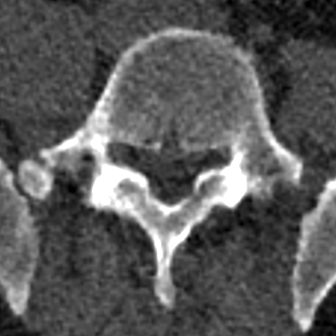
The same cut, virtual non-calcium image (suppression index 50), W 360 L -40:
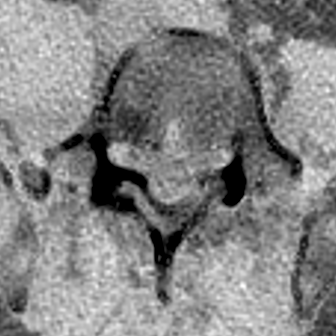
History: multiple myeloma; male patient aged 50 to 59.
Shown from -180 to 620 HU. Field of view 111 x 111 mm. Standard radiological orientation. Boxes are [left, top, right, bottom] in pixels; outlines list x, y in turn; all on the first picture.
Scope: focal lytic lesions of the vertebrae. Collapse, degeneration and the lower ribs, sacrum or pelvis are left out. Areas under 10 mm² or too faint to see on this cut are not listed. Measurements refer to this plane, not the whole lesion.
First image: transverse CT image centered on the spine, conventional reconstruction; low-dose, no contrast.
Region: lumbar spine.
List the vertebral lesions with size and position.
No lytic lesion is recorded on this cut.